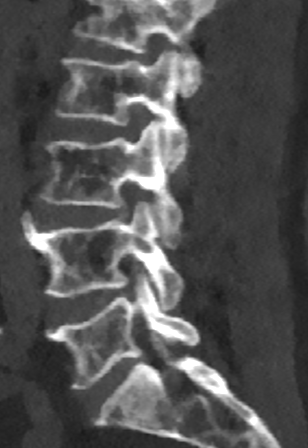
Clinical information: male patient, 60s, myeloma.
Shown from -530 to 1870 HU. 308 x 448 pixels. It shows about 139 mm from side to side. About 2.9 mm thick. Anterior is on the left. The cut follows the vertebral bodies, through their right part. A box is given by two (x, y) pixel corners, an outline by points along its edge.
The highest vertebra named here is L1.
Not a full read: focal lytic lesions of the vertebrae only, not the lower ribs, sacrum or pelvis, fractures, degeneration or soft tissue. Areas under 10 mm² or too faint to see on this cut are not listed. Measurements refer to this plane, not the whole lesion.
Sagittal reconstruction of a spine CT, monoenergetic 40 keV image; non-contrast, dual-layer spectral CT.
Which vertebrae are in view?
Vertebrae in view: L1 to L5.
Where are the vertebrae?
L1: (75, 0)-(212, 96)
L2: (55, 51)-(187, 170)
L3: (40, 122)-(181, 247)
L4: (23, 202)-(182, 310)
L5: (46, 275)-(197, 387)
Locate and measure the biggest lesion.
31 x 21 mm focal osteolytic lesion, in 2 parts (size of the first), outline (60, 148) (69, 152) (76, 149) (106, 148) (108, 150) (106, 156) (118, 149) (121, 156) (117, 155) (115, 162) (109, 166) (111, 174) (100, 178) (103, 185) (91, 195) (86, 195) (81, 186) (74, 185) (81, 178) (89, 176) (79, 172) (78, 168) (74, 170) (71, 178) (60, 184) (62, 163) (57, 157) and (55, 187)-(67, 198).
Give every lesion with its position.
- 15 x 12 mm focal osteolytic lesion, outline (124, 6) (126, 7) (127, 12) (138, 19) (134, 23) (134, 36) (131, 39) (127, 38) (127, 32) (124, 29) (122, 29) (121, 32) (109, 31) (109, 24) (114, 22) (120, 14) (125, 11) (123, 8).
- 25 x 15 mm focal osteolytic lesion, outline (112, 74) (115, 75) (115, 82) (118, 85) (122, 83) (122, 76) (125, 74) (127, 77) (132, 78) (141, 88) (133, 93) (125, 93) (121, 89) (114, 91) (113, 111) (111, 113) (100, 112) (98, 105) (90, 105) (92, 100) (90, 90) (97, 89) (103, 77).
- 31 x 21 mm focal osteolytic lesion, in 2 parts (size of the first), outline (60, 148) (69, 152) (76, 149) (106, 148) (108, 150) (106, 156) (118, 149) (121, 156) (117, 155) (115, 162) (109, 166) (111, 174) (100, 178) (103, 185) (91, 195) (86, 195) (81, 186) (74, 185) (81, 178) (89, 176) (79, 172) (78, 168) (74, 170) (71, 178) (60, 184) (62, 163) (57, 157) and (55, 187)-(67, 198).
- 28 x 23 mm focal osteolytic lesion, outline (105, 230) (113, 233) (113, 243) (109, 246) (111, 259) (104, 266) (104, 272) (112, 274) (112, 277) (109, 280) (98, 279) (89, 266) (82, 271) (91, 278) (81, 276) (78, 265) (66, 264) (59, 249) (62, 240) (64, 238) (69, 240) (74, 234) (83, 234) (85, 239) (89, 240).
- 11 x 6 mm focal osteolytic lesion, at (107, 322)-(119, 344).